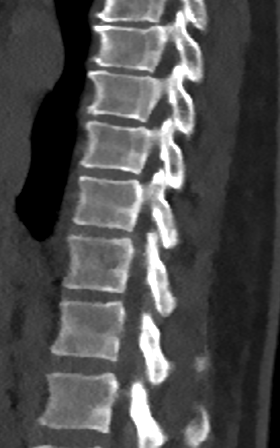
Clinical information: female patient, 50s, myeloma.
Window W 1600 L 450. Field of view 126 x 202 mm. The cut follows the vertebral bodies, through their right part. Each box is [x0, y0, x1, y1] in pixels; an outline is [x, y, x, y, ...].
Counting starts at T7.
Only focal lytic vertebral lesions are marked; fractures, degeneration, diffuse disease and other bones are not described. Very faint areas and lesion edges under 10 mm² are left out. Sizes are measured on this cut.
Sagittal CT reformat of the spine, virtual monoenergetic reconstruction at 40 keV; low-dose, no contrast.
The image shows T7 to L2.
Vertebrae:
T7: [98, 0, 206, 29]
T8: [95, 12, 204, 81]
T9: [88, 65, 193, 133]
T10: [82, 119, 183, 189]
T11: [73, 171, 177, 249]
T12: [63, 235, 173, 314]
L1: [51, 301, 204, 384]
L2: [39, 372, 208, 447]
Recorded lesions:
| Label | Size on this cut | Position |
|---|---|---|
| focal osteolytic lesion | 5 x 3 mm | [105, 262, 116, 268] |